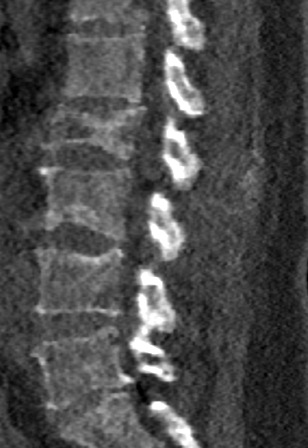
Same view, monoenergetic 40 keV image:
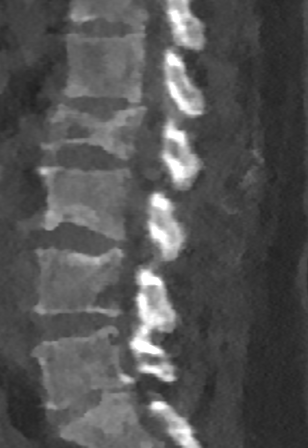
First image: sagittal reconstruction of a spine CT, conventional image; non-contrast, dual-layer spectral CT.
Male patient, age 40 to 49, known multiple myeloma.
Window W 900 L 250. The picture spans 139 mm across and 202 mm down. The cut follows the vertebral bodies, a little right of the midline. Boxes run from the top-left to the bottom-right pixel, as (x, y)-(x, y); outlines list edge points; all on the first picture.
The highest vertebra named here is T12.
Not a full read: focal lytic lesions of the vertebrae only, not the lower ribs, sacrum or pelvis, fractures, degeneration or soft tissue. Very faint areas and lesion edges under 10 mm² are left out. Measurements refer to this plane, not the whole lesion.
The image shows T12 to L5.
Findings:
9 mm lytic lesion, at (119, 66)-(133, 82).
11 mm lytic lesion, at (65, 123)-(88, 138).
11 mm lytic lesion, at (95, 285)-(116, 305).
6 mm lytic lesion, at (106, 366)-(116, 376).